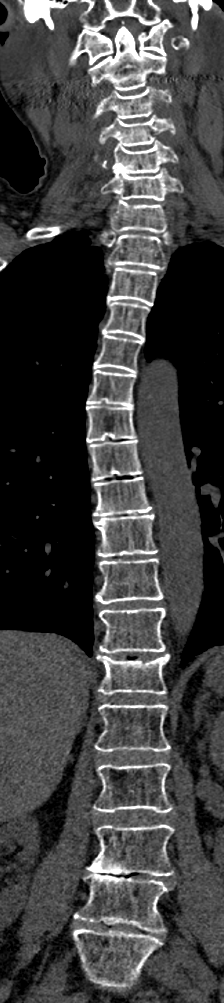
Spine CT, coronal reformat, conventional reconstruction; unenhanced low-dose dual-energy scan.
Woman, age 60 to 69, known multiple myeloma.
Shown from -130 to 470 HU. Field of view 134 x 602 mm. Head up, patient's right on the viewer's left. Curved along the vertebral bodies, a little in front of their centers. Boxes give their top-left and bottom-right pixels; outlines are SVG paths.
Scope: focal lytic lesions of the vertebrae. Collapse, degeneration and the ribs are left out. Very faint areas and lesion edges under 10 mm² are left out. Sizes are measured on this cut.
Levels shown: C1 to L5.
Vertebrae:
C1: x1=69 y1=20 x2=188 y2=64
C2: x1=89 y1=27 x2=165 y2=90
C3: x1=95 y1=87 x2=170 y2=118
C4: x1=100 y1=116 x2=175 y2=146
C5: x1=102 y1=141 x2=177 y2=172
C6: x1=101 y1=169 x2=183 y2=200
C7: x1=110 y1=200 x2=166 y2=232
T1: x1=108 y1=235 x2=166 y2=269
T2: x1=107 y1=269 x2=157 y2=304
T3: x1=102 y1=302 x2=148 y2=338
T4: x1=94 y1=336 x2=141 y2=372
T5: x1=88 y1=371 x2=134 y2=407
T6: x1=87 y1=407 x2=134 y2=441
T7: x1=90 y1=441 x2=140 y2=479
T8: x1=94 y1=478 x2=150 y2=515
T9: x1=95 y1=516 x2=156 y2=556
T10: x1=96 y1=559 x2=162 y2=602
T11: x1=100 y1=608 x2=165 y2=652
T12: x1=97 y1=655 x2=169 y2=693
L1: x1=94 y1=704 x2=169 y2=751
L2: x1=93 y1=763 x2=172 y2=811
L3: x1=88 y1=825 x2=173 y2=874
L4: x1=75 y1=875 x2=166 y2=931
L5: x1=73 y1=930 x2=161 y2=985
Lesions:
[{"label": "lytic lesion", "size": "12 x 7 mm", "location": "x1=115 y1=62 x2=134 y2=74"},
{"label": "lytic lesion", "size": "6 x 3 mm", "location": "x1=141 y1=96 x2=148 y2=101"},
{"label": "lytic lesion", "size": "9 x 6 mm", "location": "x1=123 y1=183 x2=133 y2=196"},
{"label": "lytic lesion", "size": "8 x 4 mm", "location": "x1=114 y1=252 x2=126 y2=259"},
{"label": "lytic lesion", "size": "8 x 6 mm", "location": "x1=153 y1=251 x2=162 y2=261"},
{"label": "lytic lesion", "size": "8 x 5 mm", "location": "x1=97 y1=389 x2=108 y2=397"},
{"label": "lytic lesion", "size": "11 x 8 mm", "location": "x1=103 y1=415 x2=115 y2=430"},
{"label": "lytic lesion", "size": "11 x 5 mm", "location": "x1=136 y1=533 x2=144 y2=548"},
{"label": "lytic lesion", "size": "6 x 4 mm", "location": "x1=147 y1=564 x2=153 y2=572"},
{"label": "lytic lesion", "size": "16 x 6 mm", "location": "x1=149 y1=718 x2=159 y2=743"},
{"label": "lytic lesion", "size": "18 x 12 mm", "location": "x1=111 y1=770 x2=130 y2=797"},
{"label": "lytic lesion", "size": "6 x 4 mm", "location": "x1=104 y1=834 x2=110 y2=843"}]